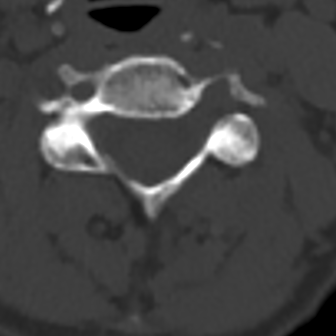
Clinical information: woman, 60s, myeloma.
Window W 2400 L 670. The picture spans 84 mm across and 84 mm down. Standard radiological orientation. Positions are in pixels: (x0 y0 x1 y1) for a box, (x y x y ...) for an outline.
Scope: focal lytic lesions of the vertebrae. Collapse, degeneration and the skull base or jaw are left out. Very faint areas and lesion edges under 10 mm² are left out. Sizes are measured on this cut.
Axial CT slice, enlarged on the vertebra, virtual monoenergetic reconstruction at 40 keV; non-contrast, dual-layer spectral CT.
Region: cervical spine.
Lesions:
No focal lytic lesion is marked on this image.